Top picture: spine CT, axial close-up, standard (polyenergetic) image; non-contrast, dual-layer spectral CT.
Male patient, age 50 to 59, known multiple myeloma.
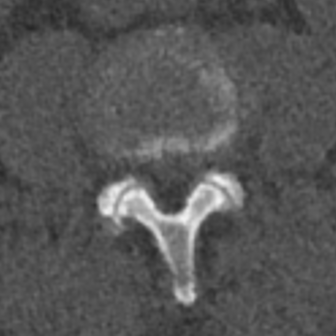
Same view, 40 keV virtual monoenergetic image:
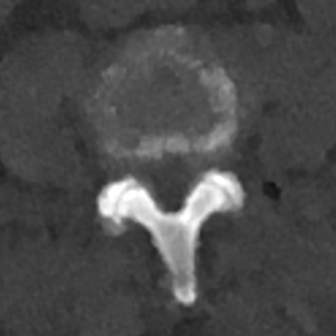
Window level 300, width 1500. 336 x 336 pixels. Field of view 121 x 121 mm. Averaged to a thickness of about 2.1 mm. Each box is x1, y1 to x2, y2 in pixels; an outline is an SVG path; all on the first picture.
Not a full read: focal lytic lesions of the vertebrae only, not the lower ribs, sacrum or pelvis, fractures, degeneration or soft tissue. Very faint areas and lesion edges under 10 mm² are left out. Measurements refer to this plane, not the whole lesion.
Region: lumbar spine.
Vertebra: x1=113 y1=132 x2=228 y2=303.
Spine lesions on this image:
No focal lytic lesion is marked on this image.